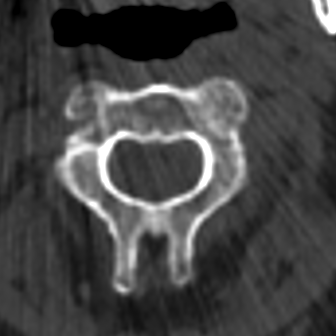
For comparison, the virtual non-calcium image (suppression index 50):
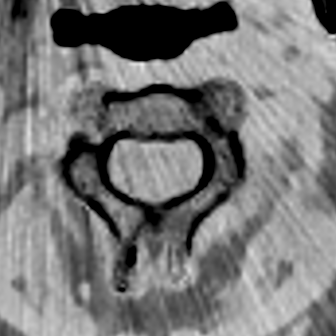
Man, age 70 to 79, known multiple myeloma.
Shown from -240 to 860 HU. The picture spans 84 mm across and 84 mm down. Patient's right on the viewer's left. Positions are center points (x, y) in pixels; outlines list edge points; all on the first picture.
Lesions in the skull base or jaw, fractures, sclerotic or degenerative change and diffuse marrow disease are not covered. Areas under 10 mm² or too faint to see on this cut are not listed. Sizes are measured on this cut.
First image: axial CT slice, enlarged on the vertebra, conventional reconstruction; non-contrast, dual-layer spectral CT.
Level: C2.
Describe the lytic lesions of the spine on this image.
- 16 by 8 mm lytic lesion, at center (161, 111); mean about 100 HU.